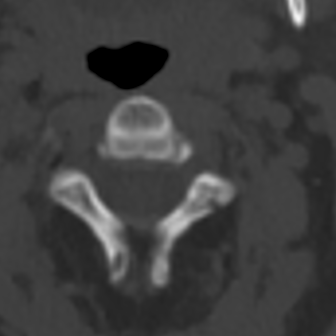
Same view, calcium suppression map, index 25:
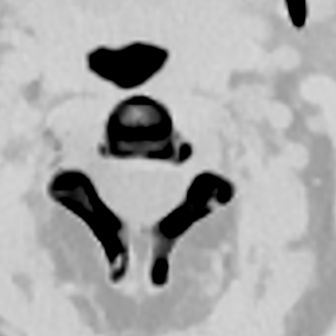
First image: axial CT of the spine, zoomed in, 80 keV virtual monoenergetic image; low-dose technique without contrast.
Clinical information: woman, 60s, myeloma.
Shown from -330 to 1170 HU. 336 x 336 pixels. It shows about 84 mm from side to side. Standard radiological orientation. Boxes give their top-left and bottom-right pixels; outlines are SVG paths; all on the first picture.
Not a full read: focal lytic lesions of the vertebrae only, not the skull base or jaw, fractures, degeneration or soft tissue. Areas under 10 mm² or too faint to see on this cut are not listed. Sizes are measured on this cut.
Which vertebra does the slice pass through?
This is C2.
C2 lies at x1=47 y1=96 x2=233 y2=286.
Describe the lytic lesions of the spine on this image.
No lytic lesion was outlined on this cut.